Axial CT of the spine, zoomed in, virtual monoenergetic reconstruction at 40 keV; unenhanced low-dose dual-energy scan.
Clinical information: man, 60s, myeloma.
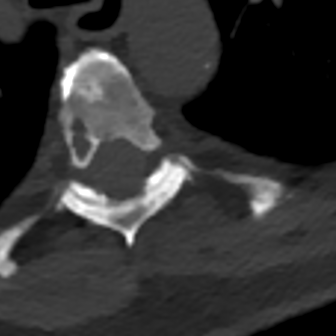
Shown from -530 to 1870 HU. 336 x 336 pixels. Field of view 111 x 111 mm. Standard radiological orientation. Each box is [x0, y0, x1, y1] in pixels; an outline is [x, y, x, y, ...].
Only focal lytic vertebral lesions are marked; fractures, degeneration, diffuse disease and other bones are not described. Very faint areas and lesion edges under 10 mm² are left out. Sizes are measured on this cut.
Thoracic spine.
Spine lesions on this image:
| Finding | Size | Location |
|---|---|---|
| osteolytic lesion | 1.4 x 0.5 cm | [73, 118, 89, 158] |